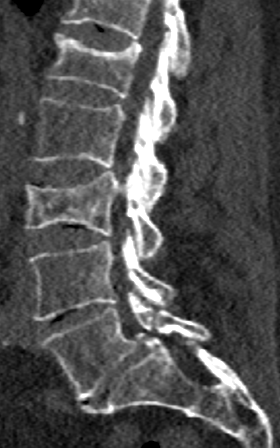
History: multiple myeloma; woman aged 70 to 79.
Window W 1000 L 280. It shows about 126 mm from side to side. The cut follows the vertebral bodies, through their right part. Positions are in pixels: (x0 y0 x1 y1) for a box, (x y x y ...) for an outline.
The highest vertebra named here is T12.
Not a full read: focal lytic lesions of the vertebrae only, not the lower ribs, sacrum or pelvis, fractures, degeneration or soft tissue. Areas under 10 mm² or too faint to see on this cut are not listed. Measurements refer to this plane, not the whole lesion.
Sagittal CT reformat of the spine, conventional image; low-dose, no contrast.
The image shows T12 to L5.
Levels:
T12: (61 0 191 76); L1: (48 34 177 139); L2: (34 98 167 198); L3: (25 161 162 257); L4: (29 236 175 320); L5: (42 293 208 399)
Findings:
Focal lytic lesion, 10 by 5 mm, seen as 3 separate areas, of which the first was measured, (46 201 65 214), (32 209 40 223) and (40 194 49 203).